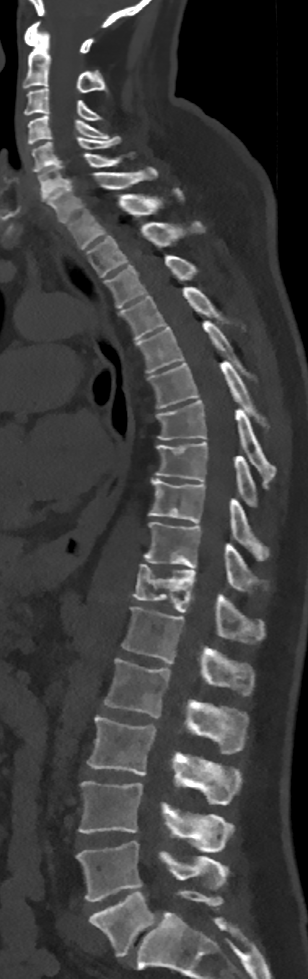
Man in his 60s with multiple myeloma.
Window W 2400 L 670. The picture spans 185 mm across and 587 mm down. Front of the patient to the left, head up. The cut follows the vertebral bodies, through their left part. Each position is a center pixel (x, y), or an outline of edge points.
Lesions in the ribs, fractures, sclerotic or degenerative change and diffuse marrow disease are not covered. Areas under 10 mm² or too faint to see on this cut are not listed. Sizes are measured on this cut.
Spine CT, sagittal reformat, virtual monoenergetic reconstruction at 40 keV; non-contrast, dual-layer spectral CT.
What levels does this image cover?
Levels shown: C1 to L5.
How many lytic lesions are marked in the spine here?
Three focal osteolytic lesions.
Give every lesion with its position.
- Focal osteolytic lesion, 4 x 3 mm, at center (52, 175).
- Focal osteolytic lesion, 15 x 6 mm, at center (155, 588).
- Focal osteolytic lesion, 6 x 5 mm, at center (181, 595).